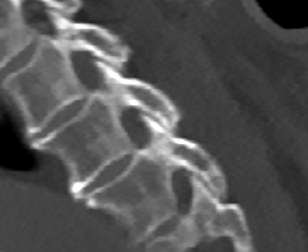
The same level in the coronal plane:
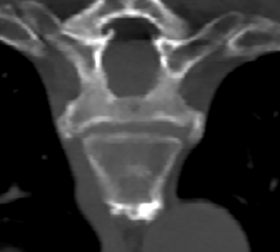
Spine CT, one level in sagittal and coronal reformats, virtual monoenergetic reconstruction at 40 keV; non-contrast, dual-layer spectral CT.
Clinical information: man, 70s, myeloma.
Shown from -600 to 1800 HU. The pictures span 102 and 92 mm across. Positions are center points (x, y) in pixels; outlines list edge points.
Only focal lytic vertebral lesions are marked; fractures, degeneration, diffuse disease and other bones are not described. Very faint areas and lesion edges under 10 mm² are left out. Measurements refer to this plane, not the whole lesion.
Thoracic spine.
The pictures are centered on T3. Also in view: T1, T2, T4 and T5.
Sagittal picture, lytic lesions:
1.3 x 0.9 cm focal lytic lesion, outline (67, 127) (76, 129) (78, 134) (86, 138) (92, 136) (94, 138) (87, 142) (83, 150) (75, 150) (72, 155) (69, 153) (71, 147) (62, 139) (56, 139) (56, 136) (64, 132). 1.3 x 0.3 cm focal lytic lesion, at center (122, 193).
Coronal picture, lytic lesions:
1.0 x 0.6 cm focal lytic lesion, at center (158, 157).
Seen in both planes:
The lesion at center (75, 141) (sagittal) is the one at center (158, 157) (coronal).